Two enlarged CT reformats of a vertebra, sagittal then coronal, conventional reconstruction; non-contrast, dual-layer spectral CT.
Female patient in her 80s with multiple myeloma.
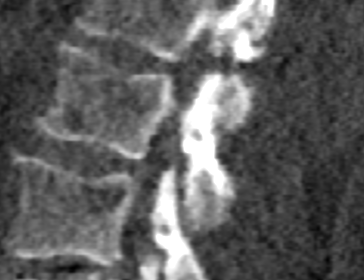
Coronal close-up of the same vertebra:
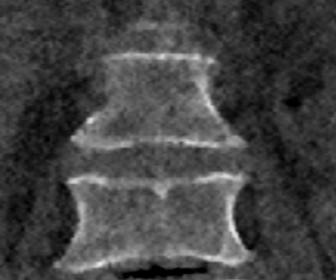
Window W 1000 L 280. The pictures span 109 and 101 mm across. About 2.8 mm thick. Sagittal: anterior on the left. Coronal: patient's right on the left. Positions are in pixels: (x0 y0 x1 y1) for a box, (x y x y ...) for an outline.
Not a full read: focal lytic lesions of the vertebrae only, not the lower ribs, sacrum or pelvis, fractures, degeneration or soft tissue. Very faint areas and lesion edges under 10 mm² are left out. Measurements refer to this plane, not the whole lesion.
Thoracic and lumbar spine.
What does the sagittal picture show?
[{"label": "osteolytic lesion", "size": "6 x 6 mm", "location": "(63 111 81 130)"},
{"label": "osteolytic lesion", "size": "11 x 8 mm", "location": "outline (86 187 107 189 110 196 119 189 121 196 111 206 93 212 91 208 100 203 100 198 88 193)"}]
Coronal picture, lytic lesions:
[{"label": "osteolytic lesion", "size": "9 x 6 mm", "location": "(108 118 135 137)"}]
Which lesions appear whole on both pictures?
Sagittal (63 111 81 130) matches coronal (108 118 135 137); AP 6 mm, transverse 8 mm, craniocaudal 6 mm.